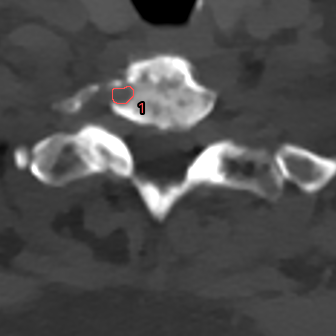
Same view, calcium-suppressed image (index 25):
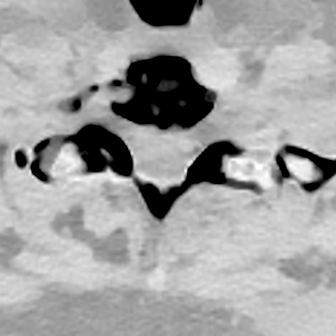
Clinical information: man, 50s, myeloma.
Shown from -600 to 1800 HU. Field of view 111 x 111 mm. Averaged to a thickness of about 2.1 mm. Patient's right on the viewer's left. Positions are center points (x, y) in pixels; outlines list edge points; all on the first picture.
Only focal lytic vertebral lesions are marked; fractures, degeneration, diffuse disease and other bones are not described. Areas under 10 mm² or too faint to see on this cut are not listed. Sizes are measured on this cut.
First image: axial CT of the spine, zoomed in, virtual monoenergetic reconstruction at 40 keV; low-dose technique without contrast.
The slice lies in the cervical and thoracic spine.
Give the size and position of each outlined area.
1. 7 mm focal lytic lesion, at center (122, 94).